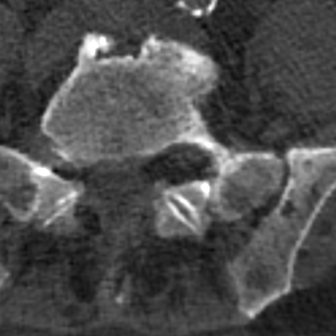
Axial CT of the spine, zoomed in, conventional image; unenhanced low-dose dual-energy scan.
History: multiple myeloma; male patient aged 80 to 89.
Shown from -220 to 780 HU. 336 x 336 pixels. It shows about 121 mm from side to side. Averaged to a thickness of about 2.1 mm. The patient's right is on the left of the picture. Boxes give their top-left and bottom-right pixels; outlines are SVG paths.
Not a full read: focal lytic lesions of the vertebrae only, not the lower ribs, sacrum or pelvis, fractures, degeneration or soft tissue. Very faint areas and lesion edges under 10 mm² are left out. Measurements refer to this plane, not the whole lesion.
Lumbar spine.
Level: L5.
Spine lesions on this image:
No lytic lesion was outlined on this cut.